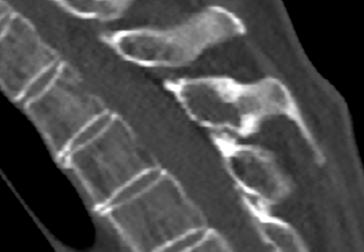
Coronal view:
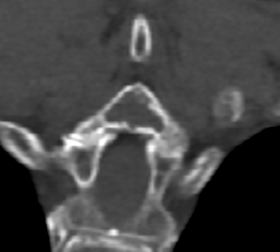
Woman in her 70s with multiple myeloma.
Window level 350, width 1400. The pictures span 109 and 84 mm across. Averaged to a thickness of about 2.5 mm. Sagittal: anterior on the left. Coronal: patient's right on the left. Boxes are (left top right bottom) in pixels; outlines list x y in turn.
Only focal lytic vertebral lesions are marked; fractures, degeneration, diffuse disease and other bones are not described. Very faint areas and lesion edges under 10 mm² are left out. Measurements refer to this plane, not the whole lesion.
Two enlarged CT reformats of a vertebra, sagittal then coronal, conventional reconstruction; low-dose, no contrast.
Thoracic spine.
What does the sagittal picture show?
Osteolytic lesion, 6 mm, seen as 2 separate areas, of which the first was measured, (52 125 69 142) and (35 97 50 114).
Osteolytic lesion, 8 mm, at (65 85 87 101).
Osteolytic lesion, 13 mm, outline (84 155 90 156 97 164 105 184 105 193 83 169 81 159); about 10 HU inside.
Osteolytic lesion, 17 mm, at (187 91 238 123); about 20 HU inside.
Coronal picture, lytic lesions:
- Osteolytic lesion, 17 mm, outline (130 96 144 104 158 118 161 126 157 128 144 123 110 120 107 113 114 105); about 30 HU inside.
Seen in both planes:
Sagittal (187 91 238 123) matches coronal (107 96 161 128).